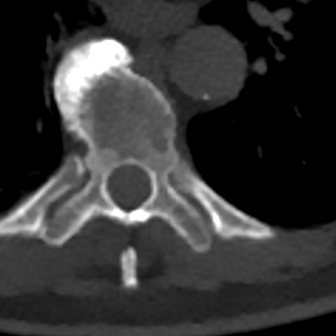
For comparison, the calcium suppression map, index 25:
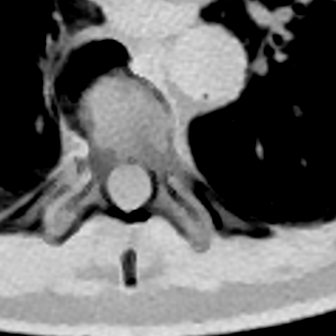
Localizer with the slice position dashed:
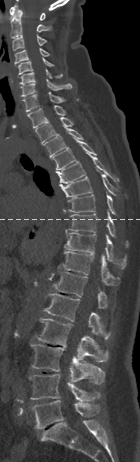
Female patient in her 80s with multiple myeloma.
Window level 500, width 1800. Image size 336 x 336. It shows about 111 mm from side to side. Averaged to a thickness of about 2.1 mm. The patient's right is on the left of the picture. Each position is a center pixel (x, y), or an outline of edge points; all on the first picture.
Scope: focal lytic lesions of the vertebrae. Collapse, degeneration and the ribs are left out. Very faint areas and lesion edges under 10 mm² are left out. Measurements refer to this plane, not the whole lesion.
First image: spine CT, axial close-up, 40 keV virtual monoenergetic image; unenhanced low-dose dual-energy scan.
The slice cuts parts of T8 and T9.
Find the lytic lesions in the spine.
No lytic lesion was outlined on this cut.